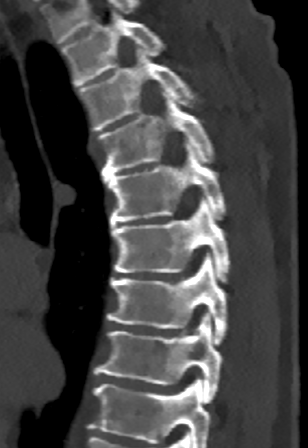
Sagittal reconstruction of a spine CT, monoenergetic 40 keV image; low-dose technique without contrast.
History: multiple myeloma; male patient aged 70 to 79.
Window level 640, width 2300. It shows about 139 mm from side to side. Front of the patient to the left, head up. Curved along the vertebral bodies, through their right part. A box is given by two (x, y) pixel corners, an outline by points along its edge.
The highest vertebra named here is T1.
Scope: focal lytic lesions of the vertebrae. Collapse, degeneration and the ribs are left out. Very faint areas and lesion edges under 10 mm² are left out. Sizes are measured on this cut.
Levels shown: T1 to T10.
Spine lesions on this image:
[{"label": "osteolytic lesion", "size": "partly shown", "location": "(52, 0)-(71, 12)"}]